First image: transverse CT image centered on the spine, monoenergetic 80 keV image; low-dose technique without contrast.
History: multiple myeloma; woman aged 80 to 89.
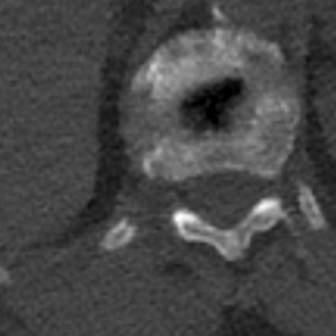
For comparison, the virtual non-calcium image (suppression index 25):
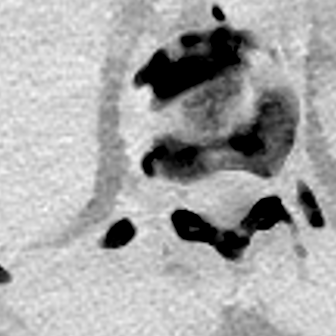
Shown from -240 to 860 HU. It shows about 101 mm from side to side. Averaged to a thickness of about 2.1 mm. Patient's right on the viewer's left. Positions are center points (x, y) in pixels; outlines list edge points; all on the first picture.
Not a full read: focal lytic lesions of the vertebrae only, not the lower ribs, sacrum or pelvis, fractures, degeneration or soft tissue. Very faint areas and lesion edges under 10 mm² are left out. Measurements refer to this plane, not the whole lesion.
Region: thoracic and lumbar spine.
Findings:
No focal lytic lesion is marked on this image.